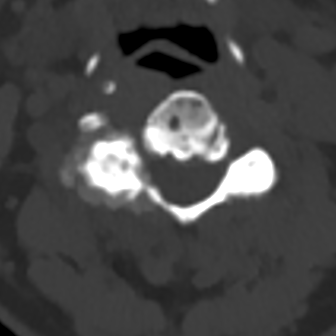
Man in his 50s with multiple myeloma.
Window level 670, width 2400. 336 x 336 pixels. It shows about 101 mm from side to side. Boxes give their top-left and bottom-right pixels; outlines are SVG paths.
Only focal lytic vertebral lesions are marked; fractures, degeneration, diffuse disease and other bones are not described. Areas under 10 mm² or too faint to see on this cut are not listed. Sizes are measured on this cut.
Axial CT of the spine, zoomed in, monoenergetic 40 keV image; low-dose, no contrast.
Cervical spine.
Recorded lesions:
No lytic lesion is recorded on this cut.